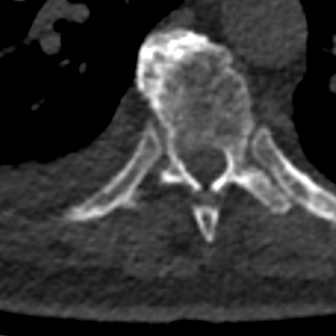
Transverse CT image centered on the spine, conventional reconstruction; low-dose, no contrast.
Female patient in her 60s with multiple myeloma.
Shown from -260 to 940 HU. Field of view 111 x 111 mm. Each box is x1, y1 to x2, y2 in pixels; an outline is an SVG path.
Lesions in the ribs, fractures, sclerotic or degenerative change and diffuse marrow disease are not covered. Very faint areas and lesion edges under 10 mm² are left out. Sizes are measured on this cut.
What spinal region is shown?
The slice lies in the thoracic spine.
Vertebra: x1=130 y1=29 x2=291 y2=214.
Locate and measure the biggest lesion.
- Osteolytic lesion, 15 by 11 mm, seen as 3 separate areas, of which the first was measured, outline M210 55L217 60V73L208 86V94L202 95L203 89L199 86L188 91L179 78L180 73L186 68L189 75L199 80L203 71L209 67Z, x1=194 y1=100 x2=207 y2=110 and x1=216 y1=127 x2=231 y2=134.